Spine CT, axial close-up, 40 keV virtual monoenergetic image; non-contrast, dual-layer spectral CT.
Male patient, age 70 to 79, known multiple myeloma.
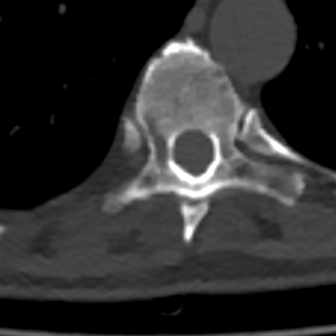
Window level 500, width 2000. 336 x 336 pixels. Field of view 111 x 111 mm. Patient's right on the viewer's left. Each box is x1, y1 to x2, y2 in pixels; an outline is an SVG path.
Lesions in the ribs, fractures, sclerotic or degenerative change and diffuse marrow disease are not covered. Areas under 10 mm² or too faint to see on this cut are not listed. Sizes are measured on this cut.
The slice lies in the thoracic spine.
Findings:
| Finding | Size | Location |
|---|---|---|
| osteolytic lesion | 16 mm | outline M150 120L153 121L156 132L165 142L164 166L160 165L154 136L148 132Z |